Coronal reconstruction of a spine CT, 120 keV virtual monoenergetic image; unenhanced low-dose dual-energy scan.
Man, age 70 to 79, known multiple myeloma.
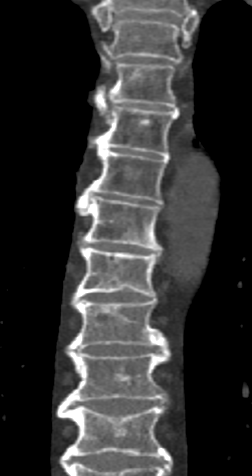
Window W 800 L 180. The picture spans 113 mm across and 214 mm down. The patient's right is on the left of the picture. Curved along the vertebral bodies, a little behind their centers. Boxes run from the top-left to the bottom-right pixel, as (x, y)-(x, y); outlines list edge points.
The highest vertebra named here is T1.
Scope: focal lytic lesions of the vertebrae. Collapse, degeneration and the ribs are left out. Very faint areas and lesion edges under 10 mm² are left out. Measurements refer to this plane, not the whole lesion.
Levels shown: T1 to T11.
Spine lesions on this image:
Osteolytic lesion, 12 mm, at (151, 120)-(161, 146). Osteolytic lesion, 8 mm, at (134, 211)-(144, 227).
Total: two osteolytic lesions. Largest: 12 mm.